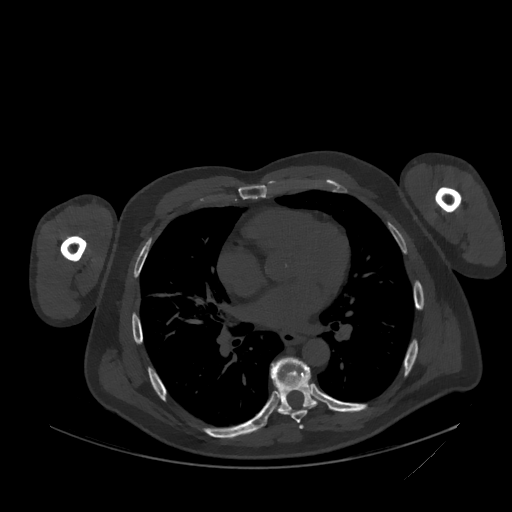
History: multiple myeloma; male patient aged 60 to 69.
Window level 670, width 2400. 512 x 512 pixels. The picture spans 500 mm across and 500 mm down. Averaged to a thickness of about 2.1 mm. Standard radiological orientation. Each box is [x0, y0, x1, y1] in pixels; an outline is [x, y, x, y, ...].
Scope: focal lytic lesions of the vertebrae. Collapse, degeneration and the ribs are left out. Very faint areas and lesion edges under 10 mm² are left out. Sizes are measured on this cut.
Axial CT slice of the trunk, monoenergetic 40 keV image; low-dose technique without contrast.
Region: thoracic spine.
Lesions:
No focal lytic lesion is marked on this image.